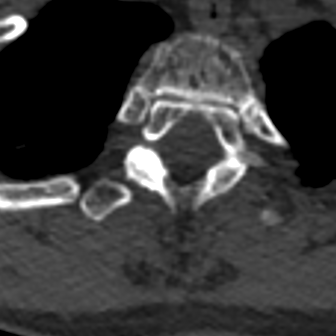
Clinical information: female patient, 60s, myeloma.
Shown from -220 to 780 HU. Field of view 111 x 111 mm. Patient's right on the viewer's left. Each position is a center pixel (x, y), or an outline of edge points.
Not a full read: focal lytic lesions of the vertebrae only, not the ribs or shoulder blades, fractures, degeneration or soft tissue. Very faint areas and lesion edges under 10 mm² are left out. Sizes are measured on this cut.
Spine CT, axial close-up, conventional reconstruction; non-contrast, dual-layer spectral CT.
The slice lies in the thoracic spine.
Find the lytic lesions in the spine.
0.9 x 0.5 cm lytic lesion, at center (162, 69). 1.1 x 0.4 cm lytic lesion, at center (229, 63).
In all, two lytic lesions on this image. Largest: 1.1 x 0.4 cm.